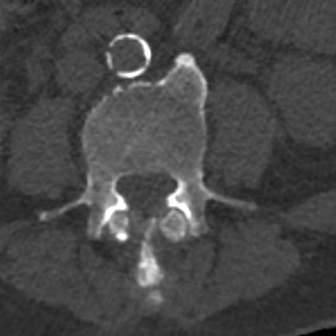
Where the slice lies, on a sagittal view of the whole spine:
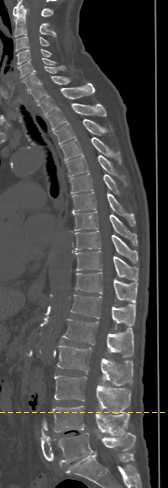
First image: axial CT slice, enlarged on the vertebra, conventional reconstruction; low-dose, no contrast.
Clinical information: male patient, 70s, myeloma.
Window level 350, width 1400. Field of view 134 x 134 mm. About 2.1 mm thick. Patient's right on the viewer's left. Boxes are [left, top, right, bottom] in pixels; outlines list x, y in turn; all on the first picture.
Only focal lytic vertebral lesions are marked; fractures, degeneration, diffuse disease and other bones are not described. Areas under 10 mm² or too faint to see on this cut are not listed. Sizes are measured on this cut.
Levels in the slice: L3 and L4.
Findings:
No lytic lesion is recorded on this cut.